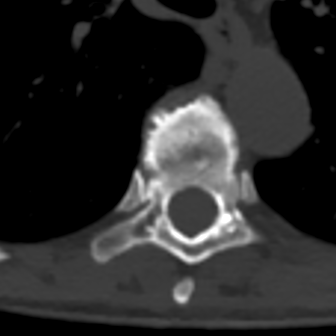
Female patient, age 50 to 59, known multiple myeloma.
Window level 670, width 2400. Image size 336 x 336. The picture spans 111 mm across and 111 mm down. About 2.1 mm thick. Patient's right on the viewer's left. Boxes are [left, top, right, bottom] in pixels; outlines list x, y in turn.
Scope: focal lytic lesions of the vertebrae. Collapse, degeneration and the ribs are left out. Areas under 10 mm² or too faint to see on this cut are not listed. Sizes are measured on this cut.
Spine CT, axial close-up, 40 keV virtual monoenergetic image; non-contrast, dual-layer spectral CT.
The slice lies in the thoracic spine.
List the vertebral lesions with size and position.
No lytic lesion is recorded on this cut.